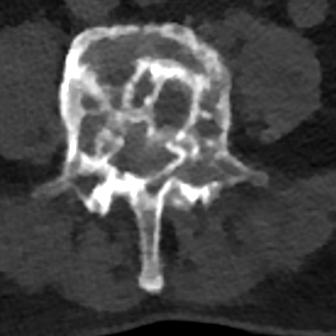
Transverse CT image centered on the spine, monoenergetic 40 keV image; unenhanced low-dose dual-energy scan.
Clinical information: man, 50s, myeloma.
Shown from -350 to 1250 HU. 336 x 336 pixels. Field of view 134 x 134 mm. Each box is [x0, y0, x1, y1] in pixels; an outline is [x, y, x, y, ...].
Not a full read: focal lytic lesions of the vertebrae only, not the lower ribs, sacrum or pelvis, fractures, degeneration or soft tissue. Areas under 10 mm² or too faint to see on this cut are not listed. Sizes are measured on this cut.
Region: lumbar spine.
The vertebra's cross-section is at [34, 25, 265, 290].
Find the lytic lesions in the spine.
[{"label": "focal osteolytic lesion", "size": "12 by 8 mm", "location": "[71, 174, 99, 194]"},
{"label": "focal osteolytic lesion", "size": "16 by 9 mm", "location": "seen as 3 separate areas, of which the first was measured, [78, 115, 104, 153], [124, 123, 145, 149] and [81, 96, 96, 108]"},
{"label": "focal osteolytic lesion", "size": "14 by 6 mm", "location": "outline [145, 74, 148, 75, 153, 88, 143, 101, 135, 107, 133, 100, 137, 84]"},
{"label": "focal osteolytic lesion", "size": "27 by 9 mm", "location": "seen as 2 separate areas, of which the first was measured, [171, 160, 238, 185] and [147, 176, 166, 192]"},
{"label": "focal osteolytic lesion", "size": "11 by 7 mm", "location": "[195, 120, 220, 136]"}]